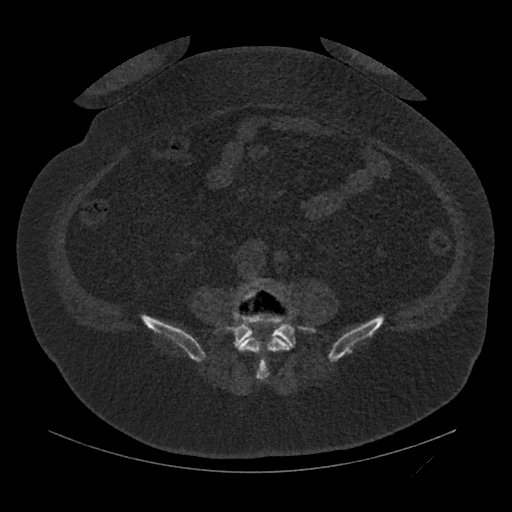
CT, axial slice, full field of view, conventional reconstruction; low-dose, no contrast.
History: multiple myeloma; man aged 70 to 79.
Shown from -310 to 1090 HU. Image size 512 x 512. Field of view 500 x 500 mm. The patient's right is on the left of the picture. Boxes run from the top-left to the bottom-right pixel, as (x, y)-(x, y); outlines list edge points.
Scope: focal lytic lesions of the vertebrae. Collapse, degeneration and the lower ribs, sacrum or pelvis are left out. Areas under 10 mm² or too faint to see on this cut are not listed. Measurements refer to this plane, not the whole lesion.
Lumbar spine.
Recorded lesions:
No lytic lesion is recorded on this cut.